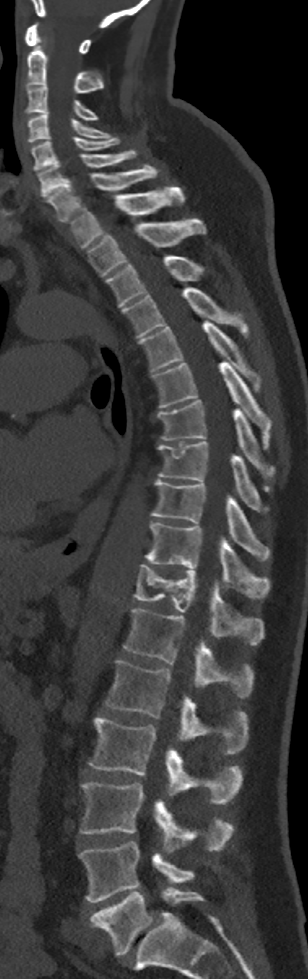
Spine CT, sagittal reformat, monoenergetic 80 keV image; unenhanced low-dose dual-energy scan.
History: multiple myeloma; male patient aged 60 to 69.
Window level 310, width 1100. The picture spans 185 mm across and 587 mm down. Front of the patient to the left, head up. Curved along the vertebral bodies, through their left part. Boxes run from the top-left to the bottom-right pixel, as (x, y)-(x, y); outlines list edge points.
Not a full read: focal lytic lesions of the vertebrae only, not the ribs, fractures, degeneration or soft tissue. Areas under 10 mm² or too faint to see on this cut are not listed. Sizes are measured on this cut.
Levels shown: C1 to L5.
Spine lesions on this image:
1.0 x 0.4 cm osteolytic lesion, at (175, 492)-(181, 508).
1.4 x 0.8 cm osteolytic lesion, at (142, 580)-(162, 596).
0.6 x 0.4 cm osteolytic lesion, at (123, 697)-(130, 706).